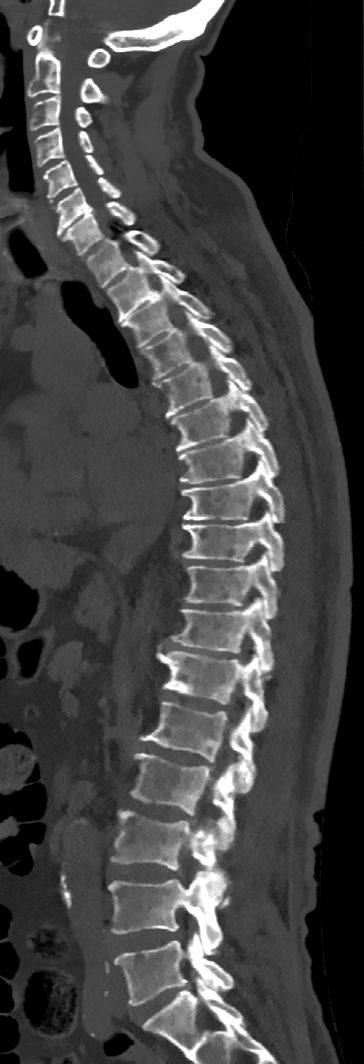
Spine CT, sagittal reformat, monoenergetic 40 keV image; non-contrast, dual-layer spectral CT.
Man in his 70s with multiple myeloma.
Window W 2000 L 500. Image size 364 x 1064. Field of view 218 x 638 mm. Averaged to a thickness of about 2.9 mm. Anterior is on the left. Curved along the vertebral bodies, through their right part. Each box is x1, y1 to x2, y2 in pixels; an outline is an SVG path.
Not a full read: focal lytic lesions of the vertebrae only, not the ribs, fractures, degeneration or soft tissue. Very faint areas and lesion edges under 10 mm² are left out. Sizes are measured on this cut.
The image shows C1 to L5.
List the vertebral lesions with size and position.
| Finding | Size | Location |
|---|---|---|
| lytic lesion | 17 x 8 mm | x1=33 y1=64 x2=47 y2=90 |
| lytic lesion | 12 x 6 mm | x1=36 y1=105 x2=45 y2=124 |
| lytic lesion | 10 x 8 mm | x1=154 y1=344 x2=167 y2=359 |
| lytic lesion | 7 x 4 mm | x1=161 y1=383 x2=170 y2=392 |
| lytic lesion | 7 x 5 mm | x1=189 y1=429 x2=196 y2=438 |
| lytic lesion | 14 x 5 mm | x1=201 y1=490 x2=209 y2=513 |
| lytic lesion | 6 x 5 mm | x1=199 y1=529 x2=207 y2=537 |
| lytic lesion | 5 x 4 mm | x1=228 y1=549 x2=234 y2=557 |
| lytic lesion | 5 x 3 mm | x1=127 y1=838 x2=134 y2=843 |